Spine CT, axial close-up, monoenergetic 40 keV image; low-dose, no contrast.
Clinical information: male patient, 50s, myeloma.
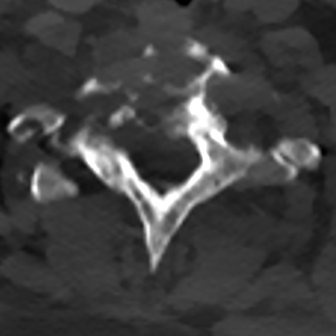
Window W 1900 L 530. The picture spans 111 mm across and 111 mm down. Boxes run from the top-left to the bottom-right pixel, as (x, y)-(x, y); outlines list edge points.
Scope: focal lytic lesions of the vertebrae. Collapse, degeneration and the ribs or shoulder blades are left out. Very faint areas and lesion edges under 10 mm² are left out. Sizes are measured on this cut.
Cervical and thoracic spine.
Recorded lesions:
- 24 x 15 mm focal osteolytic lesion, in 3 parts (size of the first), outline (180, 41) (184, 42) (184, 53) (189, 58) (202, 62) (205, 67) (198, 75) (191, 76) (183, 87) (166, 82) (161, 86) (166, 94) (172, 97) (180, 94) (183, 97) (181, 104) (165, 110) (153, 104) (147, 95) (147, 89) (158, 83) (156, 65) (159, 56) (174, 52), outline (112, 103) (118, 104) (107, 120) (107, 124) (112, 129) (127, 121) (133, 121) (137, 125) (134, 147) (130, 152) (115, 146) (104, 132) (97, 131) (91, 125) (93, 116) (89, 112) and (138, 95)-(145, 115).